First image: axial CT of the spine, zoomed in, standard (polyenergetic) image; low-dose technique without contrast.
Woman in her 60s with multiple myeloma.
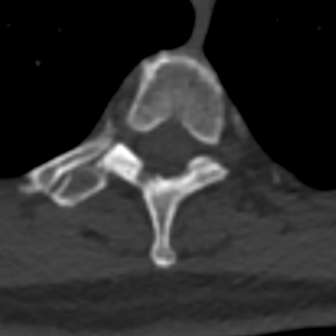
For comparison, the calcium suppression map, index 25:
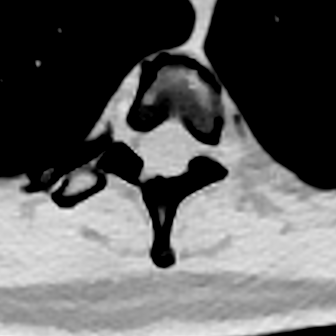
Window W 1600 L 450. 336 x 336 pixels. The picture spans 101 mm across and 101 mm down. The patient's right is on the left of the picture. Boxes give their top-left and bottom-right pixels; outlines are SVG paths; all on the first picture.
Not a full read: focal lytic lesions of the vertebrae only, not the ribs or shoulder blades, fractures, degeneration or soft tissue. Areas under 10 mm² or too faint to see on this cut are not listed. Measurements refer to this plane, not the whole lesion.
Thoracic spine.
Vertebra: x1=104 y1=56 x2=227 y2=267.
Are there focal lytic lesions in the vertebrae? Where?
No lytic lesion was outlined on this cut.